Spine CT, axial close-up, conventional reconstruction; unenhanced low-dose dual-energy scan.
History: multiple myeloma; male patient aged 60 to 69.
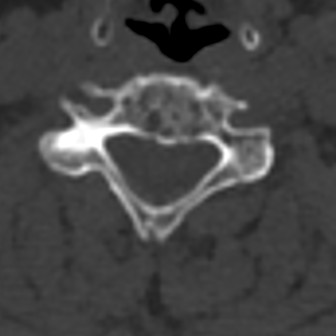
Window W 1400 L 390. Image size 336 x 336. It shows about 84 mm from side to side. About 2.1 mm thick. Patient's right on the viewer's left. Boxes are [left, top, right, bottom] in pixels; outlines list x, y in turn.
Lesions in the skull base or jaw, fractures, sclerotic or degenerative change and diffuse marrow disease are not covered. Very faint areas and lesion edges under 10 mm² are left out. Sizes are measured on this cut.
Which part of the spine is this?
Region: cervical spine.
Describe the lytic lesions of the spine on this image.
- 1.3 x 0.6 cm osteolytic lesion, outline [148, 89, 148, 111, 159, 114, 160, 126, 171, 130, 168, 135, 145, 129, 149, 112, 141, 109, 139, 100].